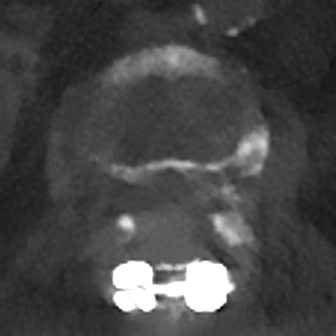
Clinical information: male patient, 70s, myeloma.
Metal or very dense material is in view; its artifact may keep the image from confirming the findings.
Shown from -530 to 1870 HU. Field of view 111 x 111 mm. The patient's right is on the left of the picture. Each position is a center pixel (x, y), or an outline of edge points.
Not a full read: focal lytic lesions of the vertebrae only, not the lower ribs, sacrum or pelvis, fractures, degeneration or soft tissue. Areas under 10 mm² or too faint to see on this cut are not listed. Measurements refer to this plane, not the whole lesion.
Spine CT, axial close-up, virtual monoenergetic reconstruction at 40 keV; unenhanced low-dose dual-energy scan.
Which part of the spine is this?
The slice lies in the lumbar spine.
Levels in the slice: L1 and L2.
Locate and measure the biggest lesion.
No lytic lesion is recorded on this cut.